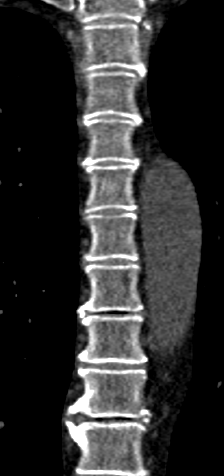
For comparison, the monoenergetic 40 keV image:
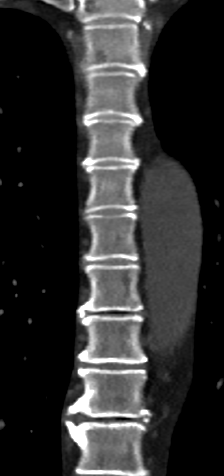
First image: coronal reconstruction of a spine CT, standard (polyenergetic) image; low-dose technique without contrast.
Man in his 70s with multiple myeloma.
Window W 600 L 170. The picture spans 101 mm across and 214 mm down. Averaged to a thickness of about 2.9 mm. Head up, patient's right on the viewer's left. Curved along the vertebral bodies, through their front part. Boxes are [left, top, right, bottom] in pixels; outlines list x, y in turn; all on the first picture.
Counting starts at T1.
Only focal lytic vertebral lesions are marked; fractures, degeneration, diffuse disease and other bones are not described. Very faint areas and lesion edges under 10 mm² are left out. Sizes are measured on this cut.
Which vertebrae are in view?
The image shows T1 to T10.
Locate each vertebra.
T1: [77, 0, 144, 21]; T2: [83, 24, 144, 71]; T3: [84, 72, 140, 120]; T4: [85, 119, 138, 163]; T5: [86, 165, 136, 210]; T6: [85, 213, 138, 259]; T7: [81, 265, 142, 310]; T8: [80, 317, 144, 363]; T9: [67, 370, 149, 417]; T10: [67, 422, 146, 475]
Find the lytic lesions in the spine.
Lytic lesion, partly visible, at [85, 0, 93, 11].
Lytic lesion, 4 by 2 mm, at [96, 51, 104, 56].
Lytic lesion, 8 by 3 mm, at [122, 275, 129, 292].